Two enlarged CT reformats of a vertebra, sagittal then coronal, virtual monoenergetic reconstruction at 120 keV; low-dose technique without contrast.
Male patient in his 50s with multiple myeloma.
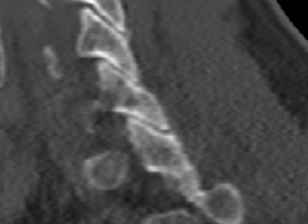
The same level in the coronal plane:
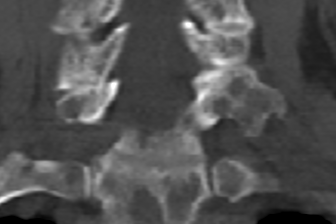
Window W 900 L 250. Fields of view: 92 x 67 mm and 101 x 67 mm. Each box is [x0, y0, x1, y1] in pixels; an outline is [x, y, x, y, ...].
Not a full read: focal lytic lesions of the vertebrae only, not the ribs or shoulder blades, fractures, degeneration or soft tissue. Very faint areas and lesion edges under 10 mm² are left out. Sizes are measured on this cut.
The pictures show the cervical and thoracic spine.
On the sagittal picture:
- 7 mm lytic lesion, at [98, 92, 116, 111].
- 8 mm lytic lesion, at [210, 190, 228, 215].
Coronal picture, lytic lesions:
6 mm lytic lesion, at [65, 99, 78, 118].
6 mm lytic lesion, at [213, 99, 230, 118].
5 mm lytic lesion, at [229, 77, 243, 93].
Partly shown lytic lesion, in 2 parts, [128, 191, 160, 223] and [170, 176, 199, 208].
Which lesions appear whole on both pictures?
The lesion at [98, 92, 116, 111] (sagittal) is the one at [213, 99, 230, 118] (coronal): 6 mm front to back, 5 mm side to side, 6 mm tall.